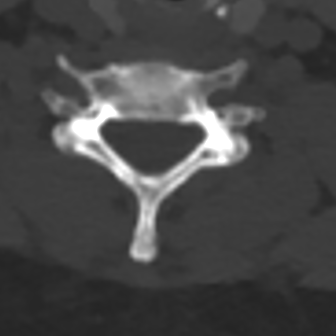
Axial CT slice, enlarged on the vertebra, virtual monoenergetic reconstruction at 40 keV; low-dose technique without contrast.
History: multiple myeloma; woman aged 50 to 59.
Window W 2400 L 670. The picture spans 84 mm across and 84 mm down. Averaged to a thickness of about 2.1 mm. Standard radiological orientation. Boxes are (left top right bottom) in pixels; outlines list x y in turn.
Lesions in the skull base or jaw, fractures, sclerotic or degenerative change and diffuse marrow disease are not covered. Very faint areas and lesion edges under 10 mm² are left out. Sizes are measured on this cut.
The slice lies in the cervical spine.
The slice passes through C6.
Vertebra: (42 56 265 260).
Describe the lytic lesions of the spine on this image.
No lytic lesion was outlined on this cut.